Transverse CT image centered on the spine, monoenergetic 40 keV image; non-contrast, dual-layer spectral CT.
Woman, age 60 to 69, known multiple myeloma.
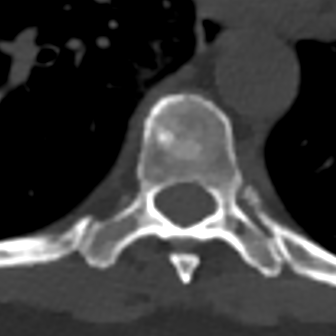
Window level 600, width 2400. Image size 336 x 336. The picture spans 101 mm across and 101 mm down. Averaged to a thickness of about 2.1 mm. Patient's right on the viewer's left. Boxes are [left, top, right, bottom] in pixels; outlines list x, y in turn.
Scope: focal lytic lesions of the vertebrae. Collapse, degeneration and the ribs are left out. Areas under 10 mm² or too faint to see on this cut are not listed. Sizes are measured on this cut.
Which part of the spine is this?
The slice lies in the thoracic spine.
The vertebra's cross-section is at [82, 95, 280, 276].
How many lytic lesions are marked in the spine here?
No lytic lesion is recorded on this cut.